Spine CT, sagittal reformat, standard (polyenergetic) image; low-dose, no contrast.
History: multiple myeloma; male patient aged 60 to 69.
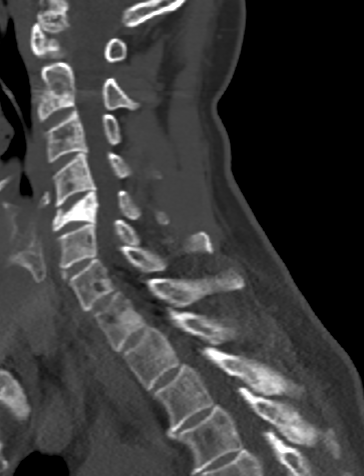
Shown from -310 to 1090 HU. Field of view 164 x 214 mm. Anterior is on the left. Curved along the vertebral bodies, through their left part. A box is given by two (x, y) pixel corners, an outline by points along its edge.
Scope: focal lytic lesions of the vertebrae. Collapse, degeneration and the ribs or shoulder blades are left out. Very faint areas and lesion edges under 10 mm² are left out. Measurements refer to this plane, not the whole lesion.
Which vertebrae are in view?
The image shows C1 to T5.
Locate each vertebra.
C1: (31, 23)-(126, 62)
C2: (38, 63)-(138, 119)
C3: (46, 110)-(119, 162)
C4: (53, 151)-(128, 204)
C5: (53, 191)-(164, 230)
C6: (59, 219)-(138, 268)
C7: (62, 232)-(210, 310)
T1: (95, 279)-(241, 350)
T2: (124, 312)-(227, 388)
T3: (155, 349)-(286, 434)
T4: (179, 388)-(338, 471)
T5: (202, 433)-(312, 475)
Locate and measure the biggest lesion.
- Focal lytic lesion, 8 by 4 mm, at (55, 129)-(71, 139).